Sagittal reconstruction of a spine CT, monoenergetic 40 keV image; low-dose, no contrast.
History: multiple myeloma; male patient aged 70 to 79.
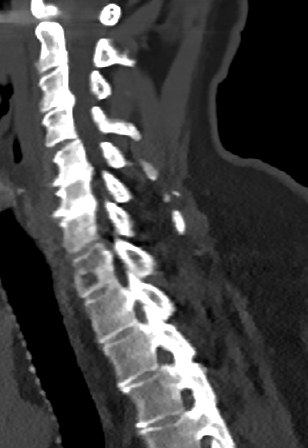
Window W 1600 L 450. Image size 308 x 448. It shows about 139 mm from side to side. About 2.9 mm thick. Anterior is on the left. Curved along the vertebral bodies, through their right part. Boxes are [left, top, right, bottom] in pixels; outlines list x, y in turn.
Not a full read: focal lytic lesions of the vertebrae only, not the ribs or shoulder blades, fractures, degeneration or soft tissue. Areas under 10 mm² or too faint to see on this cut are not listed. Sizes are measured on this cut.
Levels shown: C1 to T5.
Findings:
[{"label": "osteolytic lesion", "size": "0.8 x 0.6 cm", "location": "[81, 273, 97, 286]"}]